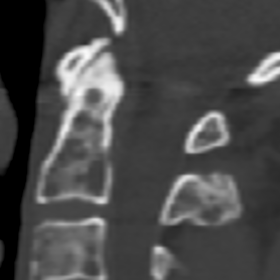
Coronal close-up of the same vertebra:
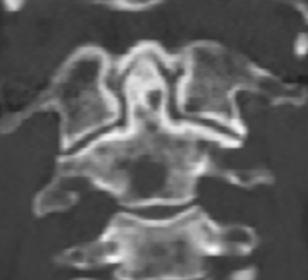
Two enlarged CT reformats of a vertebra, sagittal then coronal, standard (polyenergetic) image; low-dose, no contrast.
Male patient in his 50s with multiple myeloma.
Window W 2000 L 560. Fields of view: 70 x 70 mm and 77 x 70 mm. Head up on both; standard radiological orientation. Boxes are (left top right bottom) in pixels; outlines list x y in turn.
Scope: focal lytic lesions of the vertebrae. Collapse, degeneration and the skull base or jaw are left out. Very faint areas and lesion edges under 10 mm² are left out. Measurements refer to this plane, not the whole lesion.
The pictures show the cervical spine.
The pictures are centered on C2. Also in view: C1 and C3.
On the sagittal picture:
Lytic lesion, 0.8 x 0.7 cm, seen as 2 separate areas, of which the first was measured, (77 159 103 192) and (57 139 83 167). Lytic lesion, 0.4 x 0.3 cm, at (84 261 98 275).
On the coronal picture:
1.2 x 1.0 cm lytic lesion, at (122 156 167 197).